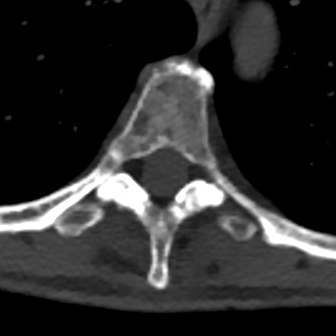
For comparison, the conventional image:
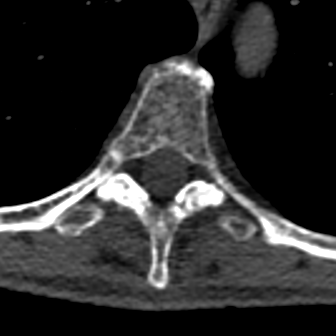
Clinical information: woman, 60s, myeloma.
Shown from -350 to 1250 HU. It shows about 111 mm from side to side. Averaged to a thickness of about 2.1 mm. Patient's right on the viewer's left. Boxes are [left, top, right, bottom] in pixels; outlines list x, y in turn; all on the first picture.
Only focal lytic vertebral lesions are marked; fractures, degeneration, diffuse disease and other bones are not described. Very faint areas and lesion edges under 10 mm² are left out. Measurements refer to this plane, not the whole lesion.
First image: axial CT of the spine, zoomed in, virtual monoenergetic reconstruction at 40 keV; low-dose technique without contrast.
Region: thoracic spine.
Levels in the slice: T4 and T5.
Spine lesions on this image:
| Finding | Size | Location |
|---|---|---|
| focal lytic lesion | 8 mm | [134, 110, 147, 135] |
| focal lytic lesion | 5 mm | [155, 82, 169, 94] |